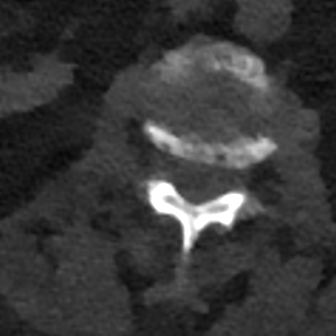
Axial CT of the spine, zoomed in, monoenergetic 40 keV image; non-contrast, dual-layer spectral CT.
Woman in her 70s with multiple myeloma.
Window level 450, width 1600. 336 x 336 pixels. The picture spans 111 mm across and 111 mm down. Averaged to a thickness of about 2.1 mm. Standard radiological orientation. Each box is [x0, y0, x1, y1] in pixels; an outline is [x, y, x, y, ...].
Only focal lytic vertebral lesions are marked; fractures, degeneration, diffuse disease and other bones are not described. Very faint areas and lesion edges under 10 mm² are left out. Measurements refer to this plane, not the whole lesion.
Lumbar spine.
Recorded lesions:
No lytic lesion is recorded on this cut.